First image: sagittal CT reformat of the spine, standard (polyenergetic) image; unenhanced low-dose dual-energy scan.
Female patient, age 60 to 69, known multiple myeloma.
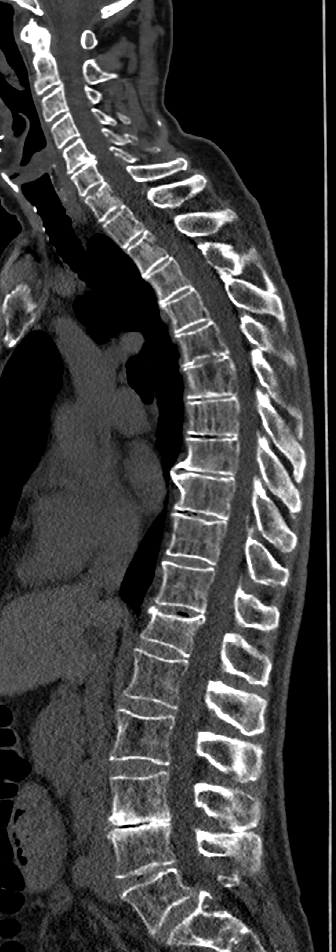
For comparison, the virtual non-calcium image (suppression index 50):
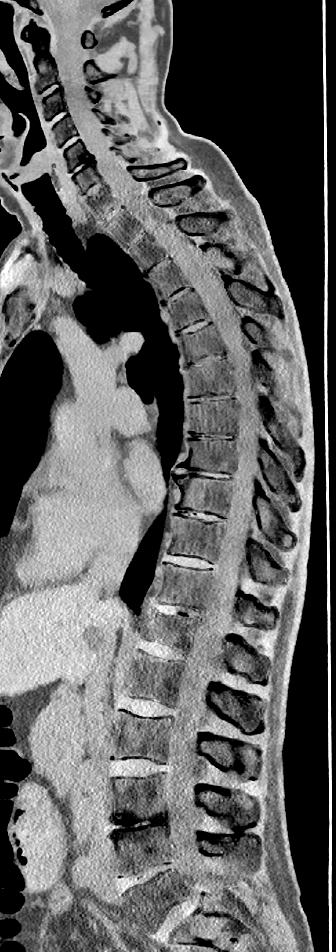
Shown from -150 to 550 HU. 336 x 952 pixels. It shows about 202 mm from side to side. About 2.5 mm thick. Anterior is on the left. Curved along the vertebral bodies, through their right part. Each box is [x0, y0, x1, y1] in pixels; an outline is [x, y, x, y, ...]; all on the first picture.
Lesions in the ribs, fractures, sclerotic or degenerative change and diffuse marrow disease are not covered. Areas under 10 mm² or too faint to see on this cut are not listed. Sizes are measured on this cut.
The image shows C1 to L5.
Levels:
C1: [20, 19, 96, 48]
C2: [31, 24, 116, 93]
C3: [41, 85, 101, 121]
C4: [52, 108, 129, 146]
C5: [63, 128, 135, 172]
C6: [71, 147, 158, 196]
C7: [85, 158, 186, 221]
T1: [103, 175, 205, 247]
T2: [126, 209, 235, 276]
T3: [147, 243, 273, 303]
T4: [162, 273, 284, 332]
T5: [178, 315, 293, 365]
T6: [186, 350, 301, 436]
T7: [188, 391, 305, 481]
T8: [176, 437, 301, 512]
T9: [171, 471, 297, 551]
T10: [166, 514, 288, 584]
T11: [155, 561, 279, 629]
T12: [142, 607, 270, 685]
L1: [124, 649, 266, 734]
L2: [110, 709, 262, 781]
L3: [110, 772, 259, 830]
L4: [108, 821, 261, 876]
L5: [122, 869, 232, 933]
Spine lesions on this image:
Osteolytic lesion, 5 x 3 mm, at [39, 64, 44, 71]. Osteolytic lesion, 7 x 3 mm, at [78, 179, 87, 188]. Osteolytic lesion, 9 x 4 mm, at [144, 240, 156, 248]. 17 x 8 mm osteolytic lesion, at [208, 250, 231, 266]. 10 x 5 mm osteolytic lesion, at [193, 347, 209, 355]. 11 x 3 mm osteolytic lesion, at [210, 326, 216, 343]. 12 x 10 mm osteolytic lesion, at [198, 363, 215, 380]. 5 x 4 mm osteolytic lesion, at [223, 376, 229, 382]. Osteolytic lesion, 7 x 3 mm, at [193, 407, 197, 418]. Osteolytic lesion, 9 x 3 mm, at [167, 571, 178, 583]. 20 x 11 mm osteolytic lesion, at [126, 718, 143, 751]. Osteolytic lesion, 11 x 7 mm, at [219, 747, 230, 763]. 5 x 3 mm osteolytic lesion, seen as 2 separate areas, of which the first was measured, [134, 781, 139, 788] and [135, 788, 145, 793].
Total: 13 osteolytic lesions. The largest measures 20 x 11 mm.